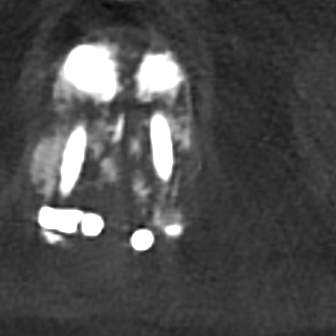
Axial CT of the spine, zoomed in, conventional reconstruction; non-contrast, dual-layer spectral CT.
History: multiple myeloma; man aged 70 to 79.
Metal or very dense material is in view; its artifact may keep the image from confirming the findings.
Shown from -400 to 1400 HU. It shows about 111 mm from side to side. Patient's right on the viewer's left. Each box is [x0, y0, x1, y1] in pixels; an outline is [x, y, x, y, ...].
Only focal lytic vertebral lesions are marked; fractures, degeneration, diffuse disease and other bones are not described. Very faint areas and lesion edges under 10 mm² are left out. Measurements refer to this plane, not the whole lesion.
The slice lies in the thoracic spine.
Lesions:
No focal lytic lesion is marked on this image.